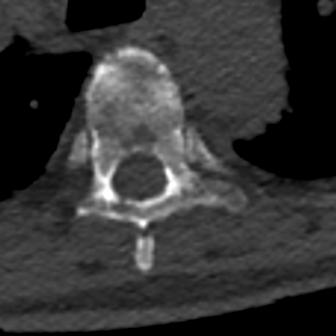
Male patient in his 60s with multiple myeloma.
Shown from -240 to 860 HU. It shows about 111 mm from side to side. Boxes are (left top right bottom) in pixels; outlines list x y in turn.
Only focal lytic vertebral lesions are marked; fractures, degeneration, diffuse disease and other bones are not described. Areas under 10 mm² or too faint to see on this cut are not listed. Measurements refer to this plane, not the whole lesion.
Axial CT of the spine, zoomed in, conventional reconstruction; non-contrast, dual-layer spectral CT.
Thoracic spine.
Vertebra: (77 62 245 227).
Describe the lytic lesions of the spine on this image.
- Lytic lesion, 2.1 x 0.9 cm, outline (100 121 114 122 123 133 131 133 135 127 145 124 156 135 156 140 152 144 132 144 128 149 123 147 116 138 99 135 95 125); mean about 80 HU.